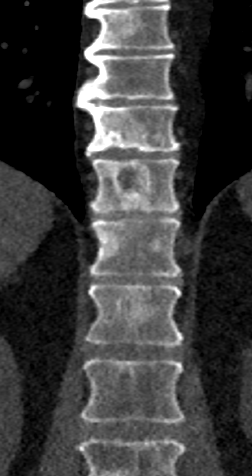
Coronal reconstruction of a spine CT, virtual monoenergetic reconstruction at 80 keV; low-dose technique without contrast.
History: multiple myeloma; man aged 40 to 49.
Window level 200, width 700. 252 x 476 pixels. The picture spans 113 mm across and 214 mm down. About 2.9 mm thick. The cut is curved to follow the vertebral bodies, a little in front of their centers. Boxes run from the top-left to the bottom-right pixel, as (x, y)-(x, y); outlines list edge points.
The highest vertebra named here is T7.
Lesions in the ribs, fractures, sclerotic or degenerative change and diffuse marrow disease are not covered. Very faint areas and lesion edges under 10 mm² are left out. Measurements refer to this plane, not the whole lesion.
Vertebrae in view: T7 to L3.
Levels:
T7: (87, 0)-(165, 7)
T8: (86, 6)-(172, 52)
T9: (78, 53)-(174, 101)
T10: (78, 103)-(178, 153)
T11: (91, 159)-(178, 211)
T12: (91, 218)-(179, 276)
L1: (86, 284)-(183, 345)
L2: (81, 359)-(183, 421)
L3: (80, 439)-(183, 475)
Findings:
9 by 8 mm lytic lesion, at (117, 169)-(135, 188).
Total: one lytic lesion.